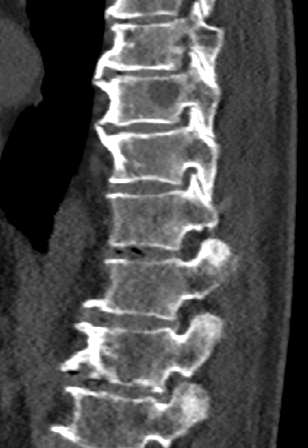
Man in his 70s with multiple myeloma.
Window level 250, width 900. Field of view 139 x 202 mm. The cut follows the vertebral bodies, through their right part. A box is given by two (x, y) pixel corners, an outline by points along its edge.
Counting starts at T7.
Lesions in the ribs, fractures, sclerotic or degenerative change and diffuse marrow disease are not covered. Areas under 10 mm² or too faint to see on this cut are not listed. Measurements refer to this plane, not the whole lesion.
Sagittal reconstruction of a spine CT, conventional image; non-contrast, dual-layer spectral CT.
Vertebrae in view: T7 to L2.
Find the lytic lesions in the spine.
[{"label": "focal lytic lesion", "size": "1.4 x 1.3 cm", "location": "(149, 79)-(178, 107)"},
{"label": "focal lytic lesion", "size": "0.8 x 0.5 cm", "location": "(127, 355)-(140, 371)"},
{"label": "focal lytic lesion", "size": "0.7 x 0.5 cm", "location": "(102, 416)-(113, 429)"}]